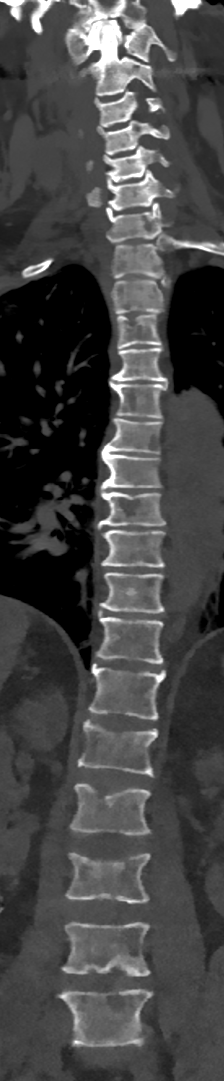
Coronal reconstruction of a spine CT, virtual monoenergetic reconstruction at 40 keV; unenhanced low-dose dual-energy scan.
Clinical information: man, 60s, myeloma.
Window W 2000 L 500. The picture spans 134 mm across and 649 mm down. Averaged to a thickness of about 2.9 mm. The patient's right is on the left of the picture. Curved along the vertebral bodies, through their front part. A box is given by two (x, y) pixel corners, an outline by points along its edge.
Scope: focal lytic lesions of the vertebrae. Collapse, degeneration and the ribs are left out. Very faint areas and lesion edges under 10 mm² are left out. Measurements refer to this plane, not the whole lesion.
The image shows C1 to L5.
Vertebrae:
C1: (65, 20)-(173, 64)
C2: (87, 26)-(154, 95)
C3: (95, 91)-(162, 126)
C4: (98, 121)-(168, 154)
C5: (87, 147)-(168, 181)
C6: (86, 171)-(175, 210)
C7: (106, 204)-(164, 241)
T1: (111, 244)-(162, 277)
T2: (112, 281)-(163, 312)
T3: (117, 315)-(160, 348)
T4: (113, 348)-(166, 381)
T5: (111, 383)-(166, 417)
T6: (103, 419)-(162, 453)
T7: (101, 452)-(160, 488)
T8: (98, 492)-(165, 526)
T9: (101, 531)-(165, 567)
T10: (100, 573)-(163, 612)
T11: (96, 617)-(162, 663)
T12: (89, 664)-(165, 718)
L1: (78, 722)-(157, 775)
L2: (70, 784)-(149, 834)
L3: (65, 853)-(149, 902)
L4: (62, 922)-(149, 975)
L5: (59, 990)-(152, 1045)
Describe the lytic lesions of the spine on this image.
5 x 3 mm focal osteolytic lesion, at (132, 126)-(139, 130). Focal osteolytic lesion, 11 x 5 mm, at (141, 215)-(151, 231). Focal osteolytic lesion, 7 x 6 mm, at (117, 260)-(126, 269). Focal osteolytic lesion, 6 x 3 mm, at (152, 265)-(160, 270). 7 x 4 mm focal osteolytic lesion, seen as 2 separate areas, of which the first was measured, (117, 287)-(123, 298) and (124, 304)-(129, 309). 8 x 4 mm focal osteolytic lesion, at (150, 287)-(157, 298). Focal osteolytic lesion, 6 x 5 mm, at (128, 317)-(136, 325). Focal osteolytic lesion, 14 x 9 mm, at (129, 325)-(150, 340). Focal osteolytic lesion, 13 x 6 mm, at (127, 389)-(136, 410). 10 x 6 mm focal osteolytic lesion, at (148, 435)-(157, 450). Focal osteolytic lesion, 4 x 3 mm, at (153, 461)-(158, 466). 14 x 12 mm focal osteolytic lesion, at (118, 497)-(141, 517). Focal osteolytic lesion, 5 x 3 mm, at (129, 554)-(136, 559). Focal osteolytic lesion, 6 x 4 mm, at (137, 536)-(146, 542). Focal osteolytic lesion, 9 x 5 mm, at (143, 555)-(157, 562). 11 x 6 mm focal osteolytic lesion, at (142, 595)-(155, 608). 6 x 5 mm focal osteolytic lesion, at (147, 579)-(154, 586). 6 x 3 mm focal osteolytic lesion, at (140, 687)-(148, 692). 12 x 5 mm focal osteolytic lesion, at (85, 742)-(97, 758). 9 x 6 mm focal osteolytic lesion, seen as 2 separate areas, of which the first was measured, (125, 863)-(137, 873) and (120, 872)-(132, 880). Focal osteolytic lesion, 19 x 17 mm, outline (137, 926) (141, 927) (142, 931) (139, 932) (140, 935) (138, 939) (139, 945) (137, 948) (137, 956) (134, 956) (129, 953) (130, 949) (126, 942) (117, 941) (113, 938) (123, 937) (123, 930). 12 x 10 mm focal osteolytic lesion, at (107, 993)-(124, 1009).
Summary: 22 focal osteolytic lesions. Largest: 19 x 17 mm.